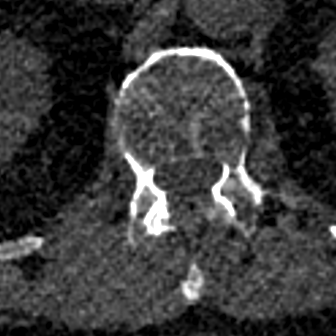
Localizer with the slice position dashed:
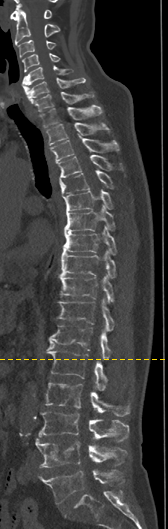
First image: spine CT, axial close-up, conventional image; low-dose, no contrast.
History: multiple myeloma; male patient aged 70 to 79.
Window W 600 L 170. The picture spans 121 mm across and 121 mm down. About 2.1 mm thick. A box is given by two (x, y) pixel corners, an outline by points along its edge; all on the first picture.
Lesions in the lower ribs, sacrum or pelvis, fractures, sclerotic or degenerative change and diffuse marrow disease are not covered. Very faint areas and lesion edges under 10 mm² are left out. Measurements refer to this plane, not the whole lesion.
Levels in the slice: T12 and L1.
L1 lies at (110, 47)-(265, 244).
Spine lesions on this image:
0.7 x 0.6 cm lytic lesion, at (174, 139)-(192, 155).
1.8 x 1.2 cm lytic lesion, at (201, 112)-(244, 152).